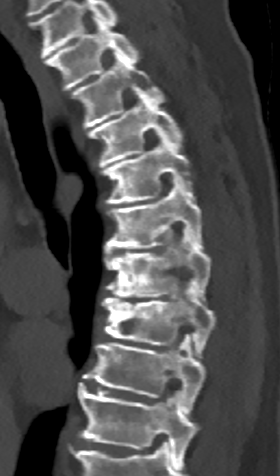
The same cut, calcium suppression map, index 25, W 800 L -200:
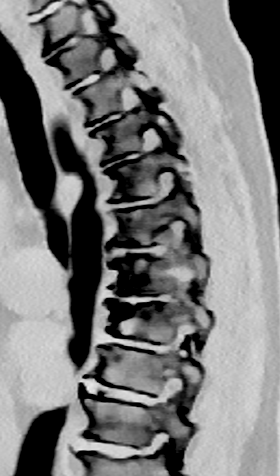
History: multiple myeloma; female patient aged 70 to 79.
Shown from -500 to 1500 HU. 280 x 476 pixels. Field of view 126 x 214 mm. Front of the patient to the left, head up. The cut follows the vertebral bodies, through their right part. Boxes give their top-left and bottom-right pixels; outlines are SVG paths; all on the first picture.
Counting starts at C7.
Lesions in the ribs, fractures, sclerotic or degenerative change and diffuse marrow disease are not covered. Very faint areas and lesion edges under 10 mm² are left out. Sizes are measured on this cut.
First image: sagittal CT reformat of the spine, 40 keV virtual monoenergetic image; low-dose, no contrast.
The image shows C7 to T11.
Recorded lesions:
9 x 5 mm lytic lesion, at x1=131 y1=73 x2=148 y2=89. Lytic lesion, 8 x 6 mm, at x1=121 y1=319 x2=135 y2=333.
Summary: two lytic lesions.